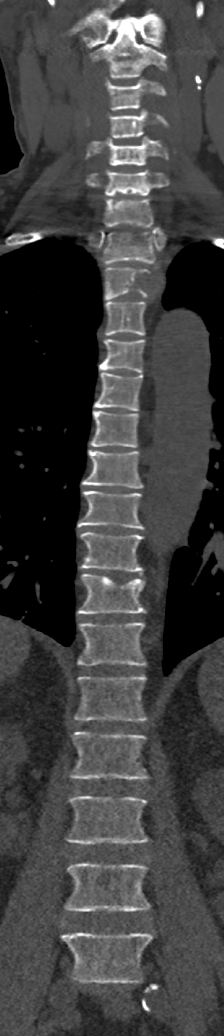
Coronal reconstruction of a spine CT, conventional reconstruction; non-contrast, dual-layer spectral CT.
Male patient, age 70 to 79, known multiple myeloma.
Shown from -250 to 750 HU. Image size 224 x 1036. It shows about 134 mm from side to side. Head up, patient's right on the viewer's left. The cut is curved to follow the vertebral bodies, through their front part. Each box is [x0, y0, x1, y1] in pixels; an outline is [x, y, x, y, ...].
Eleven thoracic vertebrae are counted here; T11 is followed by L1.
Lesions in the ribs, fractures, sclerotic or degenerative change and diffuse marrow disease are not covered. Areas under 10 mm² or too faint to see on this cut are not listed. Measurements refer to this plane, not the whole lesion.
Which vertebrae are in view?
Vertebrae in view: C1 to L5.
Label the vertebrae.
C1: [73, 13, 163, 47]
C2: [91, 20, 166, 78]
C3: [105, 80, 164, 109]
C4: [110, 110, 165, 138]
C5: [86, 137, 168, 165]
C6: [86, 170, 169, 195]
C7: [104, 199, 153, 227]
T1: [102, 232, 154, 263]
T2: [104, 267, 150, 299]
T3: [105, 302, 145, 334]
T4: [100, 339, 144, 371]
T5: [95, 373, 142, 409]
T6: [92, 411, 137, 447]
T7: [82, 451, 142, 488]
T8: [78, 491, 141, 528]
T9: [81, 532, 141, 571]
T10: [78, 574, 144, 612]
T11: [78, 623, 145, 665]
L1: [75, 677, 145, 720]
L2: [69, 732, 148, 778]
L3: [66, 796, 147, 844]
L4: [64, 864, 149, 910]
L5: [61, 933, 153, 982]
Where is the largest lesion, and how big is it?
Focal lytic lesion, 16 x 7 mm, at [114, 50, 140, 61].
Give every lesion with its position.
- Focal lytic lesion, 9 x 6 mm, at [84, 27, 96, 37].
- Focal lytic lesion, 16 x 7 mm, at [114, 50, 140, 61].
- Focal lytic lesion, 6 x 5 mm, at [133, 234, 141, 241].
- Focal lytic lesion, 11 x 7 mm, at [134, 273, 146, 289].
- Focal lytic lesion, 5 x 3 mm, at [99, 471, 104, 478].